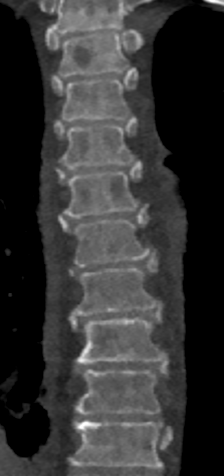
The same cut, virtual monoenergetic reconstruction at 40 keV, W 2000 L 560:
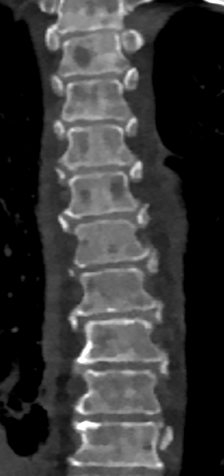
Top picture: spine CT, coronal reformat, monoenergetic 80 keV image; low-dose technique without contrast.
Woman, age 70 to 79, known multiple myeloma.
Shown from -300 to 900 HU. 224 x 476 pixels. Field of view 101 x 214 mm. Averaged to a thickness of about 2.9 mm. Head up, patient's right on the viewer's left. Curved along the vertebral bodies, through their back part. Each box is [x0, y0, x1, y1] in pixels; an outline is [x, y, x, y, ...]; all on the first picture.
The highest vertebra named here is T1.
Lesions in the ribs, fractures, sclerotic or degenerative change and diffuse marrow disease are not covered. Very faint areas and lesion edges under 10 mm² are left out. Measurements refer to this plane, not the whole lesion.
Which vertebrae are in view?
Levels shown: T1 to T10.
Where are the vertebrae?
T1: [54, 0, 124, 34]; T2: [58, 32, 128, 76]; T3: [61, 78, 129, 121]; T4: [61, 124, 133, 167]; T5: [65, 172, 137, 217]; T6: [73, 220, 148, 266]; T7: [76, 267, 153, 315]; T8: [77, 319, 164, 362]; T9: [76, 370, 159, 414]; T10: [69, 421, 161, 467]
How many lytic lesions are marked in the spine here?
Seven focal lytic lesions.
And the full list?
- 10 mm focal lytic lesion, at [74, 46, 90, 66].
- 12 mm focal lytic lesion, at [73, 86, 96, 100].
- 5 mm focal lytic lesion, at [79, 143, 88, 153].
- 6 mm focal lytic lesion, at [80, 190, 90, 200].
- 8 mm focal lytic lesion, at [110, 183, 122, 199].
- 12 mm focal lytic lesion, outline [96, 326, 114, 330, 117, 336, 117, 338, 111, 338, 107, 341, 107, 345, 110, 347, 104, 349, 102, 352, 99, 351, 101, 346, 97, 342, 97, 335, 103, 334, 104, 331, 96, 328].
- 4 mm focal lytic lesion, at [84, 402, 92, 409].